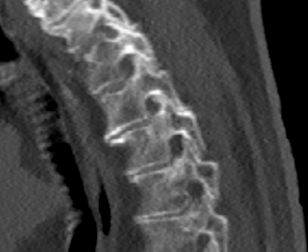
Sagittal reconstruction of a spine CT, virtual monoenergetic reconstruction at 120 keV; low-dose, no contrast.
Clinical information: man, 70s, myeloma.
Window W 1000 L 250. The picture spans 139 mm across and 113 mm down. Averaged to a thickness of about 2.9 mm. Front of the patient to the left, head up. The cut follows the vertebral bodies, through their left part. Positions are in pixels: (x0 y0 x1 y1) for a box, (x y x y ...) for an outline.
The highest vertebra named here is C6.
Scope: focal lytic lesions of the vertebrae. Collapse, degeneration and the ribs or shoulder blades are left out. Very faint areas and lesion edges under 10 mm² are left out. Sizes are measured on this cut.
Levels shown: C6 to T5.
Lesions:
8 mm lytic lesion, at (95 74 109 84).
In all, one lytic lesion on this image.